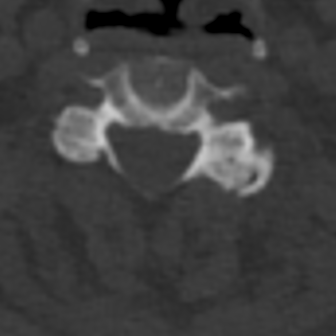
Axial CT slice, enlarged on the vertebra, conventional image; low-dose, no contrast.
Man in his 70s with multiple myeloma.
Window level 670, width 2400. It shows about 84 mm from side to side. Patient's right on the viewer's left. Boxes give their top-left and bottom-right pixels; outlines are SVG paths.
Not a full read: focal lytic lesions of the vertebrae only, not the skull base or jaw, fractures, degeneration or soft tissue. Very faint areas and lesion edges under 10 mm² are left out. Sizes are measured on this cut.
The slice lies in the cervical spine.
Vertebra: x1=51 y1=64 x2=272 y2=196.
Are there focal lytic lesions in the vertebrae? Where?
No focal lytic lesion is marked on this image.